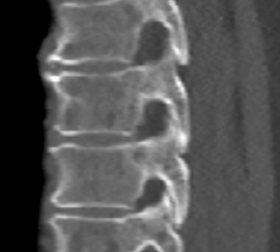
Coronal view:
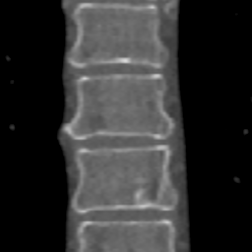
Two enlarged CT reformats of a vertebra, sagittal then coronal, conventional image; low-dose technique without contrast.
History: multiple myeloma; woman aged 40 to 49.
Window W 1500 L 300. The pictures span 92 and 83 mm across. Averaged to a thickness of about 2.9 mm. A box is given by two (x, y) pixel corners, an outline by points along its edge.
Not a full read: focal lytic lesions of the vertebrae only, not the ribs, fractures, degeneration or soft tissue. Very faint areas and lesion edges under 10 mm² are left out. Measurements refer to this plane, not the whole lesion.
The pictures show the thoracic spine.
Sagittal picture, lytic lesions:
Focal lytic lesion, 5 by 3 mm, at (125, 6)-(136, 19). 6 by 4 mm focal lytic lesion, at (66, 109)-(77, 124). 5 by 4 mm focal lytic lesion, at (104, 113)-(115, 128). Focal lytic lesion, 6 by 3 mm, at (81, 179)-(97, 188). Partly shown focal lytic lesion, at (69, 232)-(84, 251). Focal lytic lesion, partly shown, at (106, 238)-(118, 251).
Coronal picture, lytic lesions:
Focal lytic lesion, 6 by 5 mm, at (89, 114)-(106, 131). Focal lytic lesion, 14 by 6 mm, at (143, 158)-(162, 199). Focal lytic lesion, partly shown, at (92, 240)-(103, 251).
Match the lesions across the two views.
Sagittal (104, 113)-(115, 128) matches coronal (89, 114)-(106, 131); AP 4 mm, transverse 6 mm, craniocaudal 6 mm.